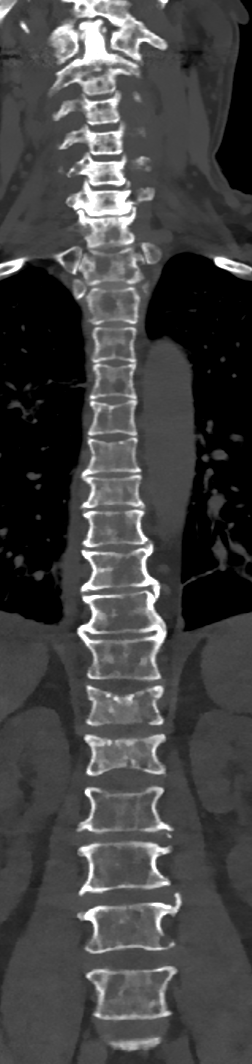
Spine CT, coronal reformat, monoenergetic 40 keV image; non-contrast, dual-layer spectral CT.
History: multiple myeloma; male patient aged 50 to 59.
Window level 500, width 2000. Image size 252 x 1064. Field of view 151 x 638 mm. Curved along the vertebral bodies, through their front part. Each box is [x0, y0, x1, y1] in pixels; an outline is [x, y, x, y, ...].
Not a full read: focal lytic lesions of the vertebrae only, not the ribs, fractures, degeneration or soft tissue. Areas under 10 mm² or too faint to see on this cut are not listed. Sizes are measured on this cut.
Levels shown: C1 to L5.
Levels:
C1: [52, 18, 165, 62]
C2: [50, 23, 137, 95]
C3: [55, 93, 137, 124]
C4: [61, 125, 123, 154]
C5: [68, 153, 149, 184]
C6: [66, 181, 154, 215]
C7: [78, 211, 135, 247]
T1: [80, 249, 142, 284]
T2: [87, 288, 138, 323]
T3: [92, 327, 135, 361]
T4: [90, 364, 135, 398]
T5: [88, 400, 136, 435]
T6: [84, 439, 140, 474]
T7: [84, 475, 143, 507]
T8: [84, 510, 147, 547]
T9: [82, 546, 159, 590]
T10: [79, 590, 165, 633]
T11: [79, 631, 165, 679]
T12: [87, 686, 162, 725]
L1: [85, 734, 165, 775]
L2: [78, 787, 171, 832]
L3: [79, 842, 169, 893]
L4: [77, 894, 181, 953]
L5: [87, 966, 176, 1019]
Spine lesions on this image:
[{"label": "osteolytic lesion", "size": "22 by 9 mm", "location": "seen as 2 separate areas, of which the first was measured, [72, 63, 108, 80] and [112, 63, 124, 68]"},
{"label": "osteolytic lesion", "size": "8 by 3 mm", "location": "[96, 103, 108, 107]"},
{"label": "osteolytic lesion", "size": "7 by 3 mm", "location": "[107, 135, 112, 146]"},
{"label": "osteolytic lesion", "size": "7 by 4 mm", "location": "[101, 172, 109, 179]"},
{"label": "osteolytic lesion", "size": "6 by 4 mm", "location": "[104, 200, 113, 206]"},
{"label": "osteolytic lesion", "size": "11 by 8 mm", "location": "[104, 227, 119, 241]"},
{"label": "osteolytic lesion", "size": "12 by 9 mm", "location": "seen as 2 separate areas, of which the first was measured, [96, 257, 110, 274] and [119, 265, 134, 278]"},
{"label": "osteolytic lesion", "size": "22 by 14 mm", "location": "[100, 291, 133, 314]"},
{"label": "osteolytic lesion", "size": "24 by 14 mm", "location": "seen as 2 separate areas, of which the first was measured, outline [127, 331, 130, 331, 130, 338, 128, 340, 127, 346, 130, 356, 116, 356, 114, 346, 110, 348, 109, 355, 99, 354, 100, 351, 103, 350, 106, 346, 111, 345, 112, 343, 119, 343, 121, 345, 125, 345, 127, 339, 125, 337, 125, 333] and [97, 331, 117, 339]"},
{"label": "osteolytic lesion", "size": "16 by 9 mm", "location": "[99, 378, 125, 392]"},
{"label": "osteolytic lesion", "size": "22 by 14 mm", "location": "[98, 405, 130, 428]"},
{"label": "osteolytic lesion", "size": "4 by 3 mm", "location": "[94, 447, 99, 453]"},
{"label": "osteolytic lesion", "size": "6 by 4 mm", "location": "[95, 480, 102, 489]"},
{"label": "osteolytic lesion", "size": "11 by 5 mm", "location": "[123, 484, 130, 501]"},
{"label": "osteolytic lesion", "size": "28 by 16 mm", "location": "seen as 2 separate areas, of which the first was measured, outline [119, 511, 124, 512, 124, 522, 130, 527, 133, 525, 135, 527, 135, 537, 131, 540, 118, 537, 118, 531, 108, 525, 93, 524, 93, 518, 96, 514, 104, 514, 107, 517, 113, 517, 118, 514] and [93, 529, 108, 542]"},
{"label": "osteolytic lesion", "size": "21 by 15 mm", "location": "[112, 556, 140, 585]"},
{"label": "osteolytic lesion", "size": "34 by 20 mm", "location": "outline [126, 596, 135, 600, 133, 609, 128, 610, 127, 615, 144, 616, 147, 618, 146, 624, 138, 628, 123, 627, 121, 629, 108, 630, 107, 627, 110, 623, 107, 620, 107, 614, 103, 612, 95, 601, 110, 599, 110, 602, 114, 603, 115, 598, 122, 599]"},
{"label": "osteolytic lesion", "size": "36 by 18 mm", "location": "seen as 2 separate areas, of which the first was measured, outline [139, 642, 151, 642, 152, 649, 149, 654, 146, 653, 140, 657, 140, 660, 132, 672, 128, 671, 127, 668, 122, 672, 122, 667, 131, 666, 128, 663, 117, 663, 116, 665, 118, 668, 108, 674, 103, 674, 101, 672, 103, 665, 108, 663, 113, 664, 116, 661, 111, 651, 113, 646, 122, 647, 119, 658, 121, 660, 126, 660, 128, 655, 133, 652, 133, 643, 135, 644] and [95, 646, 103, 654]"},
{"label": "osteolytic lesion", "size": "19 by 10 mm", "location": "outline [144, 692, 148, 692, 149, 696, 152, 698, 151, 705, 155, 712, 153, 718, 147, 723, 142, 722, 141, 716, 149, 717, 150, 710, 140, 708, 137, 699, 141, 697]"},
{"label": "osteolytic lesion", "size": "5 by 4 mm", "location": "[91, 763, 97, 770]"},
{"label": "osteolytic lesion", "size": "8 by 6 mm", "location": "[135, 742, 146, 752]"},
{"label": "osteolytic lesion", "size": "8 by 5 mm", "location": "[136, 759, 147, 767]"},
{"label": "osteolytic lesion", "size": "25 by 19 mm", "location": "seen as 2 separate areas, of which the first was measured, [123, 792, 154, 827] and [92, 793, 121, 826]"},
{"label": "osteolytic lesion", "size": "36 by 24 mm", "location": "outline [107, 847, 143, 850, 149, 857, 150, 867, 147, 870, 146, 881, 131, 883, 126, 880, 117, 885, 105, 886, 106, 881, 113, 876, 106, 871, 107, 865, 102, 860, 95, 862, 101, 876, 95, 875, 93, 854, 97, 853, 99, 848]"},
{"label": "osteolytic lesion", "size": "24 by 14 mm", "location": "[98, 915, 136, 938]"},
{"label": "osteolytic lesion", "size": "7 by 5 mm", "location": "[130, 911, 139, 918]"},
{"label": "osteolytic lesion", "size": "8 by 7 mm", "location": "[160, 936, 171, 947]"},
{"label": "osteolytic lesion", "size": "20 by 9 mm", "location": "seen as 3 separate areas, of which the first was measured, [105, 974, 124, 1002], [123, 990, 137, 994] and [93, 975, 100, 980]"},
{"label": "osteolytic lesion", "size": "12 by 9 mm", "location": "seen as 2 separate areas, of which the first was measured, [150, 971, 168, 986] and [151, 1007, 158, 1012]"}]